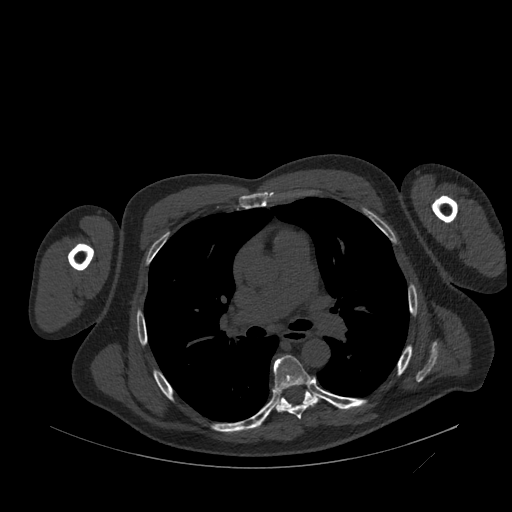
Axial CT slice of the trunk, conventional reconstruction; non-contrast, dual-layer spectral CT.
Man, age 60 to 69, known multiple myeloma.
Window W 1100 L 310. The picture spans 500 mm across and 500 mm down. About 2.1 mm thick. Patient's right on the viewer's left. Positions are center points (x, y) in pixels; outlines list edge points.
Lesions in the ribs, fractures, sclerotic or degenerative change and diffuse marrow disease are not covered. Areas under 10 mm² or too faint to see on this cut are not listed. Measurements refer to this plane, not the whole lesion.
Thoracic spine.
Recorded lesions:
No focal lytic lesion is marked on this image.